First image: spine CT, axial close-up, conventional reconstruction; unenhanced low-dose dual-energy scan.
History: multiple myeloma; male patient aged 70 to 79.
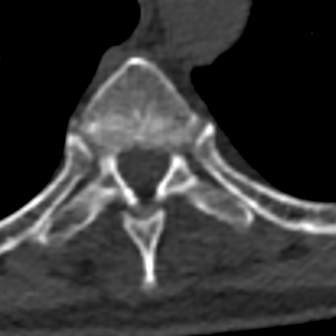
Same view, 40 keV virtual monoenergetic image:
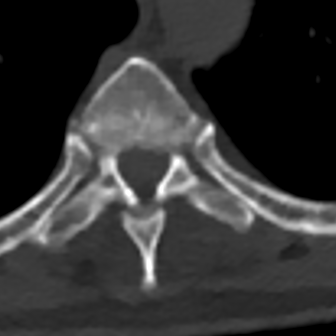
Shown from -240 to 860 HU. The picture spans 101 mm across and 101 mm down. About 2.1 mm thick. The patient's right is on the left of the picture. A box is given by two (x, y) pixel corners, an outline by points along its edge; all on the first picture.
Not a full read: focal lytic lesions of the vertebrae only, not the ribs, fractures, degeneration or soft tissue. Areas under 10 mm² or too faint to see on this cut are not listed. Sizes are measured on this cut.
Thoracic spine.
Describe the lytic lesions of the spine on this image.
No focal lytic lesion is marked on this image.